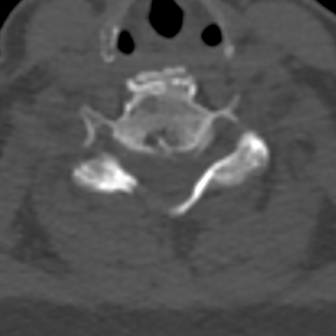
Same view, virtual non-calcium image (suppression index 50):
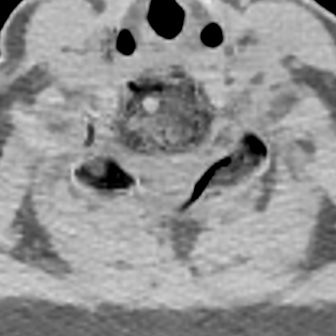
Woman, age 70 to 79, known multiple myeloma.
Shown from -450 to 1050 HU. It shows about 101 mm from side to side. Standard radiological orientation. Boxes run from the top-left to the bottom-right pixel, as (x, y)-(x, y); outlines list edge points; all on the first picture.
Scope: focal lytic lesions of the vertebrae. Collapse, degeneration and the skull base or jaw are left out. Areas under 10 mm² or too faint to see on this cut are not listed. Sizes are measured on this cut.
First image: spine CT, axial close-up, conventional image; unenhanced low-dose dual-energy scan.
Region: cervical spine.
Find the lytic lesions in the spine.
0.6 x 0.4 cm lytic lesion, at (140, 98)-(158, 112). Lytic lesion, 1.0 x 0.7 cm, outline (154, 128) (163, 128) (167, 133) (174, 134) (177, 142) (170, 145) (160, 137) (160, 151) (147, 143) (143, 144) (143, 138).
In all, two lytic lesions on this image. The largest measures 1.0 x 0.7 cm.